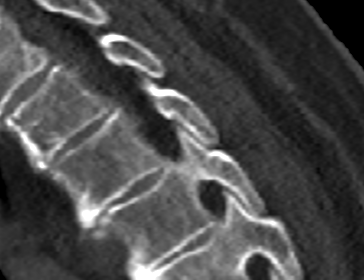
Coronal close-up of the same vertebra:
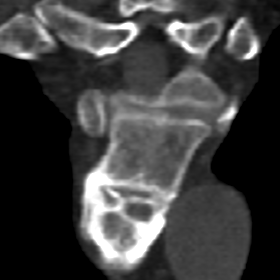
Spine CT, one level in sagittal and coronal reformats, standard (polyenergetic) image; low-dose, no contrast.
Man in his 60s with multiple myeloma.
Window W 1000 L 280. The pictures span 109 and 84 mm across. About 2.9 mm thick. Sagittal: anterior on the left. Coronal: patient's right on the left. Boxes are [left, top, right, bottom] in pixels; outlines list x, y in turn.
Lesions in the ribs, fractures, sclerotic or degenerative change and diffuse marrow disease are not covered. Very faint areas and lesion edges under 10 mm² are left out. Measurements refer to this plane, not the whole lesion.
Region: thoracic spine.
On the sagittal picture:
[{"label": "focal osteolytic lesion", "size": "15 x 8 mm", "location": "[92, 148, 117, 196]"}]
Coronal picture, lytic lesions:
[{"label": "focal osteolytic lesion", "size": "15 x 8 mm", "location": "[153, 134, 184, 184]"},
{"label": "focal osteolytic lesion", "size": "7 x 3 mm", "location": "[127, 203, 150, 214]"}]
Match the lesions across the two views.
The lesion at [92, 148, 117, 196] (sagittal) is the one at [153, 134, 184, 184] (coronal).